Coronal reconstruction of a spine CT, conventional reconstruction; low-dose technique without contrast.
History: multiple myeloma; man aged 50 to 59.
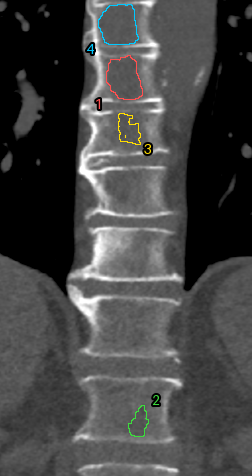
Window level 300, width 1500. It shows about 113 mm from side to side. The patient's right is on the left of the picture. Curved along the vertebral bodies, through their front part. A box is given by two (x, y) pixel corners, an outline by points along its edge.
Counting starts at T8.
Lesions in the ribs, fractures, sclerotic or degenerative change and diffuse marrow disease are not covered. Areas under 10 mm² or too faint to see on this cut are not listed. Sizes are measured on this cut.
The image shows T8 to L3.
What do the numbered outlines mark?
1. Focal osteolytic lesion, 21 by 15 mm, at (107, 56)-(141, 98); mean about 50 HU.
2. Focal osteolytic lesion, 14 by 8 mm, at (129, 406)-(147, 435); mean about 50 HU.
3. Focal osteolytic lesion, 16 by 9 mm, at (119, 114)-(139, 143); mean about 60 HU.
4. Focal osteolytic lesion, 20 by 17 mm, at (99, 5)-(137, 43); mean about 60 HU.